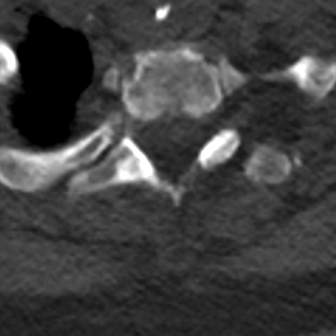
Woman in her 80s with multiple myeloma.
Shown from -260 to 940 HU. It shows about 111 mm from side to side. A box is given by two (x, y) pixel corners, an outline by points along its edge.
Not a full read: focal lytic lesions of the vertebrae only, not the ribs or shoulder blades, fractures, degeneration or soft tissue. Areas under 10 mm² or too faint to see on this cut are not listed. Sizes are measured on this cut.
Transverse CT image centered on the spine, standard (polyenergetic) image; non-contrast, dual-layer spectral CT.
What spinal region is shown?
The slice lies in the thoracic spine.
The slice cuts parts of T1 and T2.
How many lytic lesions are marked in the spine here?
No lytic lesion was outlined on this cut.